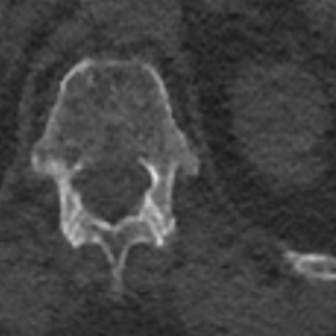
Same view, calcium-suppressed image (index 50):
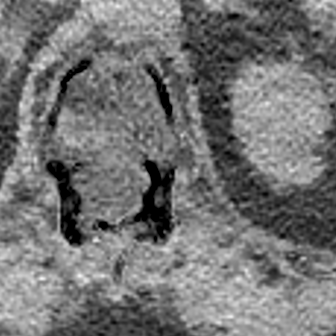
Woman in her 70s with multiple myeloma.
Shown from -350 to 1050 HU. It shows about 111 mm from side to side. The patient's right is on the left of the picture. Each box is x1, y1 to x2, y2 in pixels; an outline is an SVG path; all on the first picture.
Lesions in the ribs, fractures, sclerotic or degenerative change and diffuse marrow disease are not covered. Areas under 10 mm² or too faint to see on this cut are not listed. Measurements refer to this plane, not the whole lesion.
Top picture: spine CT, axial close-up, conventional image; non-contrast, dual-layer spectral CT.
Region: thoracic spine.
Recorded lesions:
Focal lytic lesion, 12 mm, in 2 parts (size of the first), x1=90 y1=71 x2=112 y2=105 and x1=113 y1=70 x2=125 y2=87; mean about 10 HU.
Total: one focal lytic lesion.